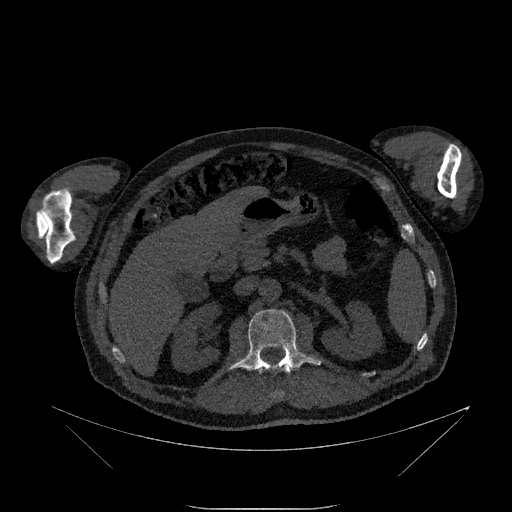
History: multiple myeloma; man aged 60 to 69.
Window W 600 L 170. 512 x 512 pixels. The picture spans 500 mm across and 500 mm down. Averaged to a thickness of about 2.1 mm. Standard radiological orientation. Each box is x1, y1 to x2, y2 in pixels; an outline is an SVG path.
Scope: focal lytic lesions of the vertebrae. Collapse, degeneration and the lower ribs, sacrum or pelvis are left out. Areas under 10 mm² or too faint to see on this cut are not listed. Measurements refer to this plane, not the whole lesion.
CT, axial slice, full field of view, 80 keV virtual monoenergetic image; low-dose technique without contrast.
Lumbar spine.
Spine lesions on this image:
- 20 mm focal lytic lesion, at x1=250 y1=331 x2=260 y2=350.